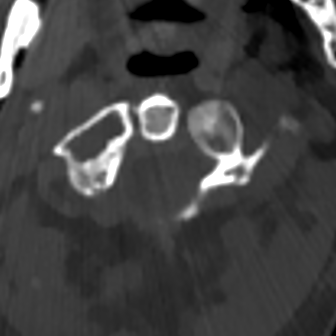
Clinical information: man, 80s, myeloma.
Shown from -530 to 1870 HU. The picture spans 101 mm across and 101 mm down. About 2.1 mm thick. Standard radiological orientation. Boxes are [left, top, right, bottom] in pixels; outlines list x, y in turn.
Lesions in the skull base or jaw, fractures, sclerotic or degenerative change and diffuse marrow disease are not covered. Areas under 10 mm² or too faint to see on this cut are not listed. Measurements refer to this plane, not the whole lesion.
Axial CT slice, enlarged on the vertebra, 40 keV virtual monoenergetic image; low-dose technique without contrast.
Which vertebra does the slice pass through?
The slice cuts parts of C1 and C2.
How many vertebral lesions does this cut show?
One osteolytic lesion.
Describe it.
17 mm osteolytic lesion, outline [109, 115, 118, 118, 122, 126, 121, 131, 107, 139, 95, 154, 87, 158, 77, 157, 71, 151, 72, 142].